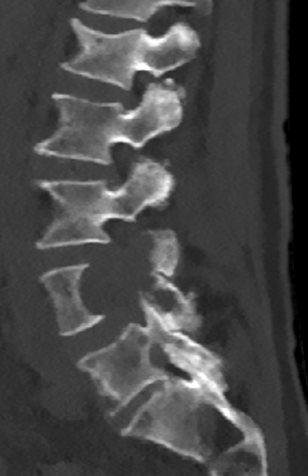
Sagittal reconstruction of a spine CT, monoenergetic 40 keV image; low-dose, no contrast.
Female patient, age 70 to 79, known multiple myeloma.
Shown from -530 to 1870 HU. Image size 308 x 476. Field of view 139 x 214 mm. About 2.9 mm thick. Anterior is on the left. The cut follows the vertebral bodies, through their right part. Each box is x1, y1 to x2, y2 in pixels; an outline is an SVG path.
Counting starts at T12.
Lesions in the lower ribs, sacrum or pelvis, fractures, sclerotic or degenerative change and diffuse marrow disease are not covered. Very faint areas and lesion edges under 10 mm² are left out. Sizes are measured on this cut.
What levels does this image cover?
Levels shown: T12 to L5.
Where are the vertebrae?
T12: x1=80 y1=0 x2=211 y2=21; L1: x1=61 y1=19 x2=200 y2=89; L2: x1=34 y1=84 x2=183 y2=163; L3: x1=37 y1=159 x2=176 y2=274; L4: x1=41 y1=231 x2=200 y2=334; L5: x1=78 y1=300 x2=222 y2=415
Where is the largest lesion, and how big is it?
26 by 14 mm osteolytic lesion, outline M88 268L98 271V285L105 299L119 307L122 310L121 315L114 318H106L104 314H92L84 306L80 297V281L82 272Z.
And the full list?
26 by 14 mm osteolytic lesion, outline M88 268L98 271V285L105 299L119 307L122 310L121 315L114 318H106L104 314H92L84 306L80 297V281L82 272Z.
7 by 5 mm osteolytic lesion, at x1=164 y1=296 x2=174 y2=310.
12 by 5 mm osteolytic lesion, at x1=115 y1=356 x2=140 y2=367.